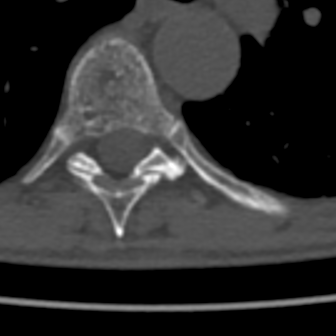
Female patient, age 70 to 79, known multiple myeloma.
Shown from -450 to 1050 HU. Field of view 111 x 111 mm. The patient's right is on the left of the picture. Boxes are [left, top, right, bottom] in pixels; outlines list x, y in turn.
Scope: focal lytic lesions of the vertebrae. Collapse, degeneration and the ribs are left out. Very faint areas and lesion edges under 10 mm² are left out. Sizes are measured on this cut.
Axial CT slice, enlarged on the vertebra, conventional reconstruction; non-contrast, dual-layer spectral CT.
The slice lies in the thoracic spine.
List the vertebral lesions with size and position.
| Finding | Size | Location |
|---|---|---|
| focal osteolytic lesion | 12 by 3 mm | [84, 110, 120, 119] |
| focal osteolytic lesion | 7 by 5 mm | [97, 70, 117, 87] |